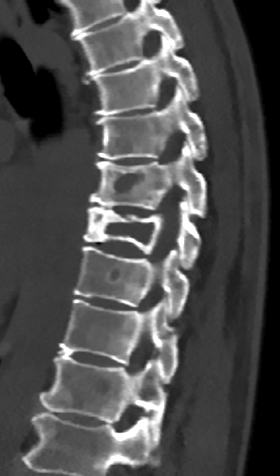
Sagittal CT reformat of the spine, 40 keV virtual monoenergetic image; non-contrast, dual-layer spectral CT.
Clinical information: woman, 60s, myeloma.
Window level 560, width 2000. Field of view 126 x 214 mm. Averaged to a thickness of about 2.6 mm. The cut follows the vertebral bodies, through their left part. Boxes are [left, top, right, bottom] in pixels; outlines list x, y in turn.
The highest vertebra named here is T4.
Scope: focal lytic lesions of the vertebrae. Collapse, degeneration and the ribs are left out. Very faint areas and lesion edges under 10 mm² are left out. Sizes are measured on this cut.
The image shows T4 to L1.
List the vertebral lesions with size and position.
Focal lytic lesion, 14 mm, at [114, 173, 141, 192]. Focal lytic lesion, 22 mm, at [106, 222, 153, 243]. 6 mm focal lytic lesion, at [110, 269, 119, 280].
In all, three focal lytic lesions on this image. Largest: 22 mm.